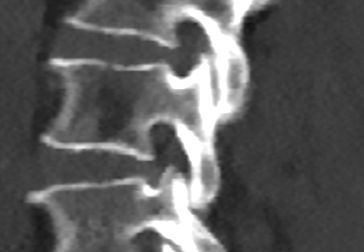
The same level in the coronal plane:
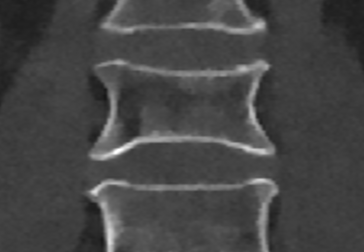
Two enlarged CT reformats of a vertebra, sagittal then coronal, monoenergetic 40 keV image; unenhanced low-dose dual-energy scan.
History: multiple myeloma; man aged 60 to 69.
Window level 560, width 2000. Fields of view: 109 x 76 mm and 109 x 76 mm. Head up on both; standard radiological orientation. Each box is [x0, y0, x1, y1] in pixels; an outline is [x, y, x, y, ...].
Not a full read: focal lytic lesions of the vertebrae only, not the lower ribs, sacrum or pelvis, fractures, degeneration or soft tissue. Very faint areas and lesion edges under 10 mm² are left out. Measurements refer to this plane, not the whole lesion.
Region: lumbar spine.
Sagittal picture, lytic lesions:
| Finding | Size | Location |
|---|---|---|
| focal osteolytic lesion | partly shown | [140, 0, 161, 10] |
| focal osteolytic lesion | 1.7 x 1.1 cm | [95, 84, 132, 140] |
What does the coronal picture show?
| Finding | Size | Location |
|---|---|---|
| focal osteolytic lesion | 1.7 x 0.8 cm | [117, 83, 144, 139] |
| focal osteolytic lesion | 0.4 x 0.3 cm | [243, 233, 255, 243] |
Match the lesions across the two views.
Sagittal [95, 84, 132, 140] matches coronal [117, 83, 144, 139]; AP 11 mm, transverse 8 mm, craniocaudal 17 mm.